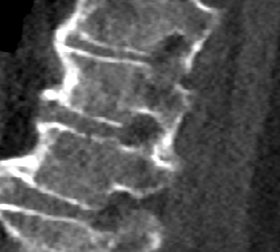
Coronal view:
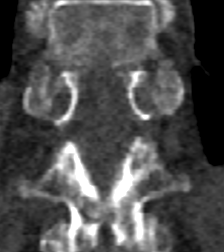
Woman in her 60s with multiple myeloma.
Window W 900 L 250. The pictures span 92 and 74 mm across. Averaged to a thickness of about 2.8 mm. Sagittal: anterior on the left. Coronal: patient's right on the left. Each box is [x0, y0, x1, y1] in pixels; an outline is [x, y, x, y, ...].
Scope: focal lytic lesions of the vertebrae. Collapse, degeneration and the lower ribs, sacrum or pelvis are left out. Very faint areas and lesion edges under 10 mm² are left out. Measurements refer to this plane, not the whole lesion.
Spine CT, one level in sagittal and coronal reformats, standard (polyenergetic) image; low-dose, no contrast.
The pictures show the thoracic and lumbar spine.
Centered on T11. Also in view: T10, T12 and L1.
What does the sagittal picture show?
| Finding | Size | Location |
|---|---|---|
| focal lytic lesion | partly visible | outline [105, 0, 130, 0, 136, 16, 127, 22, 109, 15, 104, 30, 100, 33, 94, 14, 105, 6] |
| focal lytic lesion | 8 by 7 mm | [146, 84, 167, 105] |
| focal lytic lesion | 6 by 3 mm | [140, 177, 156, 187] |
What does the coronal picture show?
| Label | Size on this cut | Position |
|---|---|---|
| focal lytic lesion | 8 by 7 mm | [126, 20, 148, 43] |
| focal lytic lesion | 8 by 5 mm | [52, 93, 68, 114] |
| focal lytic lesion | 5 by 4 mm | [46, 182, 59, 194] |
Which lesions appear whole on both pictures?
The lesion at [146, 84, 167, 105] (sagittal) is the one at [52, 93, 68, 114] (coronal): 7 mm front to back, 5 mm side to side, 7 mm tall.
Sagittal [140, 177, 156, 187] matches coronal [46, 182, 59, 194]; AP 5 mm, transverse 4 mm, craniocaudal 4 mm.